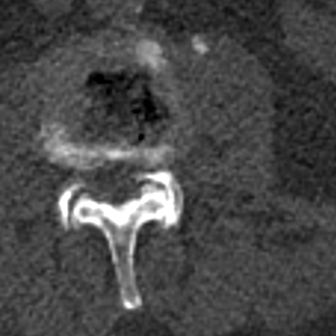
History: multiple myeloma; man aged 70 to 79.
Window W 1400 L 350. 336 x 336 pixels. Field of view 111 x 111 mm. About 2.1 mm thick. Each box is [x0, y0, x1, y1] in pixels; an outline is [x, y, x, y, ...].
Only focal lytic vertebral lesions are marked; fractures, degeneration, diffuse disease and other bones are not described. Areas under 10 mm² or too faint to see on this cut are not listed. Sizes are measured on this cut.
Axial CT slice, enlarged on the vertebra, conventional image; non-contrast, dual-layer spectral CT.
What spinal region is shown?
Region: lumbar spine.
Levels in the slice: L2 and L3.
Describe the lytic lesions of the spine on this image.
No focal lytic lesion is marked on this image.